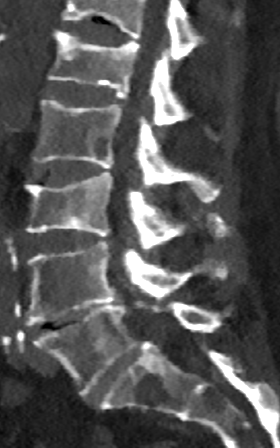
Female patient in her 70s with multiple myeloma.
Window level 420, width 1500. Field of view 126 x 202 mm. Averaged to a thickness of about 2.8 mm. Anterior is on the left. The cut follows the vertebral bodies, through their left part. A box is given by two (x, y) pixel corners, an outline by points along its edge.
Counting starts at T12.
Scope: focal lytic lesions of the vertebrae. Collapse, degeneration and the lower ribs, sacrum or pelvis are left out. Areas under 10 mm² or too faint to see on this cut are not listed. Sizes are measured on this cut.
Sagittal CT reformat of the spine, monoenergetic 40 keV image; unenhanced low-dose dual-energy scan.
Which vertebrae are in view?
Levels shown: T12 to L5.
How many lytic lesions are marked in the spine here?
Three focal osteolytic lesions.
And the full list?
13 mm focal osteolytic lesion, at (59, 58)-(85, 75).
10 mm focal osteolytic lesion, at (94, 138)-(107, 159).
16 mm focal osteolytic lesion, at (103, 315)-(125, 344).